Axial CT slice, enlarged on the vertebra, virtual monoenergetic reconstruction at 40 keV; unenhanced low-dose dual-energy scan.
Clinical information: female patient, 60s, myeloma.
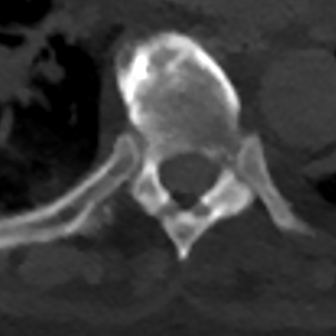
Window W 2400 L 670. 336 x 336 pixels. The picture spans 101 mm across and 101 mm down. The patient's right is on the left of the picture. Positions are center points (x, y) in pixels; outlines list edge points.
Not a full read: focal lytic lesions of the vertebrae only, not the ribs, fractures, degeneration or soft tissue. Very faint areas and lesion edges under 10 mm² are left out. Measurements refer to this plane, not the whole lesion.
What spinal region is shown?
Thoracic spine.
Levels in the slice: T6 and T7.
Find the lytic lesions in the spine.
No focal lytic lesion is marked on this image.